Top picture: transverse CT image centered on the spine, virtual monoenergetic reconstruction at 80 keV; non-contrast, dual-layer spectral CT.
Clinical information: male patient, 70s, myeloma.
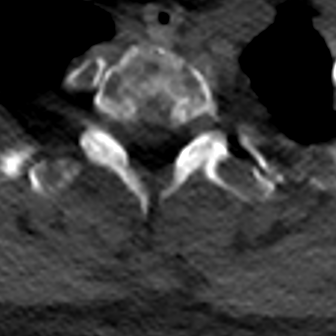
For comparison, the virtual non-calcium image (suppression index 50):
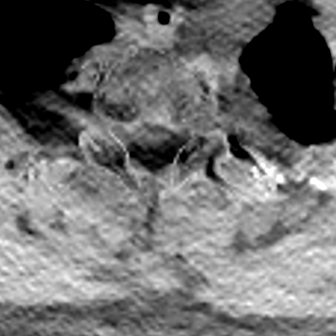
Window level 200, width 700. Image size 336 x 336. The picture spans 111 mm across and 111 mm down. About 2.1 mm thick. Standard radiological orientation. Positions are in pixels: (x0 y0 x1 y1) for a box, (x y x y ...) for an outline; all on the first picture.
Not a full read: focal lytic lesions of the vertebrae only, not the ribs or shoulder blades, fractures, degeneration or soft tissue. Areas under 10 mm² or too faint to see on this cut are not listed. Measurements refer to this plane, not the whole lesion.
Thoracic spine.
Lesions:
9 mm focal osteolytic lesion, at (104 75 119 100). Focal osteolytic lesion, 9 mm, in 2 parts (size of the first), (182 66 199 88) and (144 63 159 74).
In all, two focal osteolytic lesions on this image.